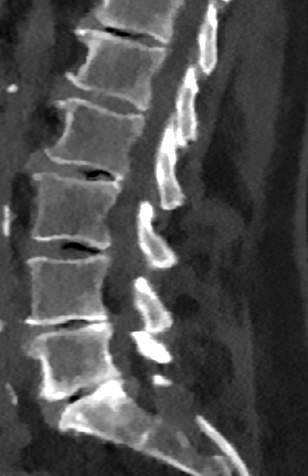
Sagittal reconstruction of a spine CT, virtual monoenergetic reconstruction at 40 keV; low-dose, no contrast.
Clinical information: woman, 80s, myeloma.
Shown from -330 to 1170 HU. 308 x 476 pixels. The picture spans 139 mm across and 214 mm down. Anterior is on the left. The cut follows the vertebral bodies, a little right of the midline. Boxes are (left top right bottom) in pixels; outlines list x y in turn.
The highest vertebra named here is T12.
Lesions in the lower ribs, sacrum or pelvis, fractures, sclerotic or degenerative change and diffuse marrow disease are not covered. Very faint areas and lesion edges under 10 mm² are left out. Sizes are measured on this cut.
Vertebrae in view: T12 to L5.
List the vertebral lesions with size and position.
No lytic lesion is recorded on this cut.